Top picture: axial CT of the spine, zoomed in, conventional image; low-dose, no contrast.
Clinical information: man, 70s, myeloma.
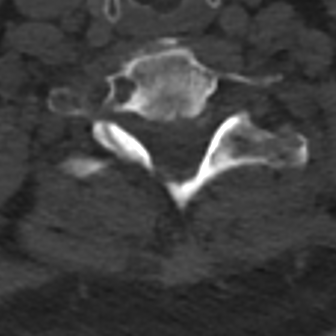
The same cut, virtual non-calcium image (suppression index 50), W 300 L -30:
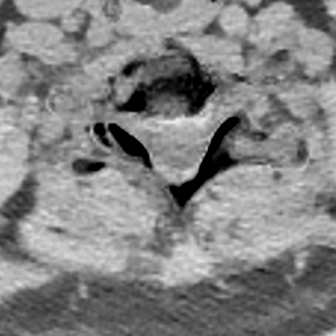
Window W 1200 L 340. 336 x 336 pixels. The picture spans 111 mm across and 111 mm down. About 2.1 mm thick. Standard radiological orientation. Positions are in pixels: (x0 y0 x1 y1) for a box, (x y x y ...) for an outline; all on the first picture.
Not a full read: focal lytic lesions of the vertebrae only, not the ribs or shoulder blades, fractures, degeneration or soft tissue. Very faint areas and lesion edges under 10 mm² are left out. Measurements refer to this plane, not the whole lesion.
Region: cervical and thoracic spine.
The slice cuts parts of C7 and T1.
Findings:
Lytic lesion, 8 by 6 mm, at (117 79 135 102).
Summary: one lytic lesion.